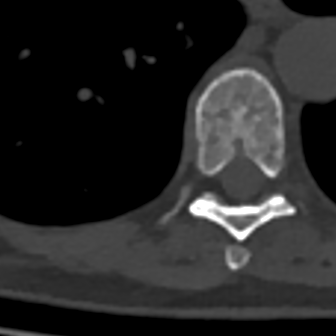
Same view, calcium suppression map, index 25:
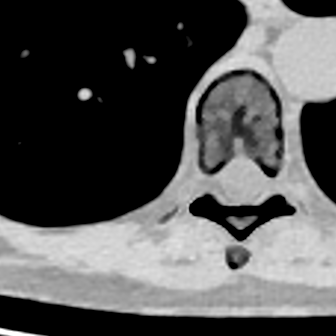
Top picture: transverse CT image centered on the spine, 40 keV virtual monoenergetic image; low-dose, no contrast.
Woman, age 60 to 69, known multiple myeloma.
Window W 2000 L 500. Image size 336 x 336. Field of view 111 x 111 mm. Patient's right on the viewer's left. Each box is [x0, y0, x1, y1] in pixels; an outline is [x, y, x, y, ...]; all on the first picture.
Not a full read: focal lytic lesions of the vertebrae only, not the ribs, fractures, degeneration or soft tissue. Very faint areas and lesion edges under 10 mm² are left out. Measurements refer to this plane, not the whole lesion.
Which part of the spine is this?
Region: thoracic spine.
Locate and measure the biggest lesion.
Lytic lesion, 7 x 3 mm, at [265, 145, 275, 164].
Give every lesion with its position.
Lytic lesion, 5 x 3 mm, at [214, 109, 227, 118].
Lytic lesion, 7 x 3 mm, at [265, 145, 275, 164].